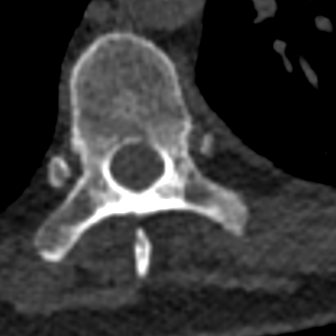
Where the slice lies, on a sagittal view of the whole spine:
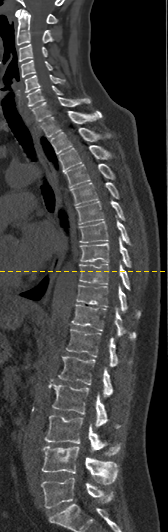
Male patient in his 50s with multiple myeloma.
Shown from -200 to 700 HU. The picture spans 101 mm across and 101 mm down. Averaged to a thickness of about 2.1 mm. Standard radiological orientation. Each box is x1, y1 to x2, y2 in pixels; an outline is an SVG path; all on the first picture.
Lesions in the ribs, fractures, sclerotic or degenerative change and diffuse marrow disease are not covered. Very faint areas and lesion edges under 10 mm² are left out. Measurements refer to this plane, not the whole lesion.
Top picture: spine CT, axial close-up, conventional reconstruction; low-dose, no contrast.
The slice cuts parts of T8 and T9.
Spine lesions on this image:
- Focal osteolytic lesion, 0.5 x 0.4 cm, at x1=188 y1=187 x2=205 y2=199.